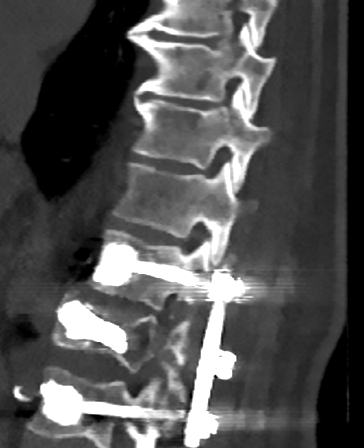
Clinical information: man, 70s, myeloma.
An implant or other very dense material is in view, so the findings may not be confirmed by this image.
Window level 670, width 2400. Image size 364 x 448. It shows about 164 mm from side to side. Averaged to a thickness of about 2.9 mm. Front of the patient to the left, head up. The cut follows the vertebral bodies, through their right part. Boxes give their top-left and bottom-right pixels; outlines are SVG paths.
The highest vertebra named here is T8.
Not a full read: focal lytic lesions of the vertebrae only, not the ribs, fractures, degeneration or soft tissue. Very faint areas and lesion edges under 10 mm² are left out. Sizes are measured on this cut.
Sagittal CT reformat of the spine, monoenergetic 40 keV image; non-contrast, dual-layer spectral CT.
Vertebrae in view: T8 to L2.
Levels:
T8: x1=131 y1=0 x2=276 y2=46; T9: x1=130 y1=25 x2=276 y2=116; T10: x1=134 y1=86 x2=270 y2=189; T11: x1=113 y1=163 x2=237 y2=263; T12: x1=91 y1=230 x2=211 y2=308; L1: x1=54 y1=302 x2=189 y2=385; L2: x1=28 y1=367 x2=187 y2=447
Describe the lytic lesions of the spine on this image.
8 x 4 mm lytic lesion, at x1=197 y1=75 x2=209 y2=88.